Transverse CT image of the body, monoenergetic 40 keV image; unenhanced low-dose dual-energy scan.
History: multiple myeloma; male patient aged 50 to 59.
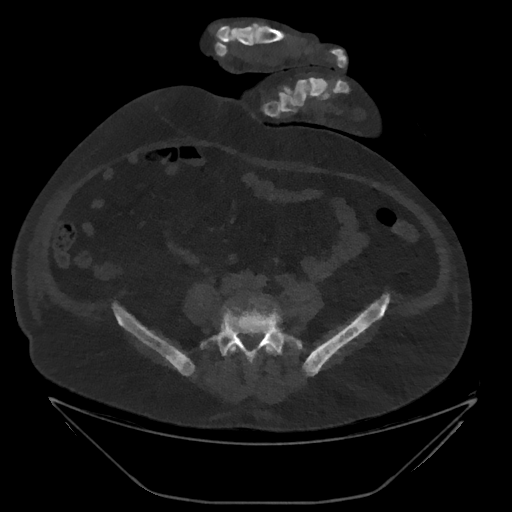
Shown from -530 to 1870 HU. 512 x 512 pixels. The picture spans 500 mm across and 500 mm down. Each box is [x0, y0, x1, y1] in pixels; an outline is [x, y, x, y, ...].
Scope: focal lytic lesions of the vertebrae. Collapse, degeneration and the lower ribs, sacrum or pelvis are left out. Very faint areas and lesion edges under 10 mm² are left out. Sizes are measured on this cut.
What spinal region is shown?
Lumbar spine.
The slice cuts parts of L4 and L5.
The vertebra's cross-section is at [200, 314, 301, 356].
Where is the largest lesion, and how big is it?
No focal lytic lesion is marked on this image.